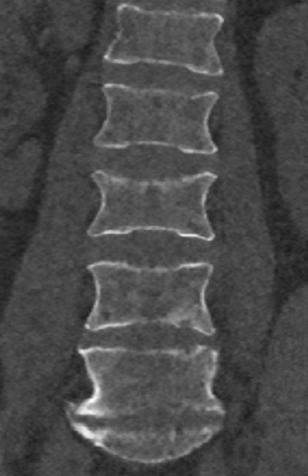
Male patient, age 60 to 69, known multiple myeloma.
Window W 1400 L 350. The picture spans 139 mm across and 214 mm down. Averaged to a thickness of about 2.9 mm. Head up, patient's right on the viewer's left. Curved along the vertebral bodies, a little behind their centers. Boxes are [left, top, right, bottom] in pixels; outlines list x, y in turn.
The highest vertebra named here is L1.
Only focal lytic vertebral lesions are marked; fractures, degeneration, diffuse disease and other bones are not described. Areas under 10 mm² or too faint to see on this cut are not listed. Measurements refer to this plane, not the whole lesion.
Coronal reconstruction of a spine CT, conventional reconstruction; unenhanced low-dose dual-energy scan.
Vertebrae in view: L1 to L5.
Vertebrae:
L1: [104, 4, 223, 75]
L2: [94, 83, 216, 153]
L3: [87, 170, 216, 239]
L4: [85, 261, 214, 334]
L5: [70, 346, 223, 416]
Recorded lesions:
9 by 6 mm focal osteolytic lesion, at [122, 18, 134, 36]. Focal osteolytic lesion, 8 by 6 mm, at [192, 49, 205, 65]. Focal osteolytic lesion, 12 by 9 mm, at [110, 102, 133, 122]; about 50 HU inside. Focal osteolytic lesion, 11 by 6 mm, at [147, 186, 160, 209]; about 50 HU inside. Focal osteolytic lesion, 10 by 8 mm, at [117, 273, 135, 289]; about 70 HU inside. 17 by 8 mm focal osteolytic lesion, at [140, 301, 176, 319]; about 50 HU inside. Focal osteolytic lesion, 18 by 8 mm, at [170, 266, 205, 286]; about 70 HU inside. 25 by 4 mm focal osteolytic lesion, at [120, 354, 174, 363]; about 70 HU inside.
In all, eight focal osteolytic lesions on this image. Largest: 25 by 4 mm.